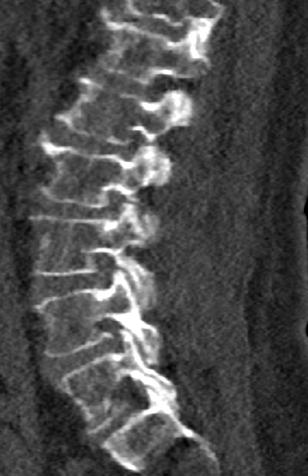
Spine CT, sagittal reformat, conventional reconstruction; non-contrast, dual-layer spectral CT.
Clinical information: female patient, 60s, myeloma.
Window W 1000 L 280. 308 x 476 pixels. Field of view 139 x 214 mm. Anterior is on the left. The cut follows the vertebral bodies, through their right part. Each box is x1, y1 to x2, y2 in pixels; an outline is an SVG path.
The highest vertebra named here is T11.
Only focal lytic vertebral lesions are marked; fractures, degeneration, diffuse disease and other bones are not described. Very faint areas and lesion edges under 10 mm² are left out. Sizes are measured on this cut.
Levels shown: T11 to L5.
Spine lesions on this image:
| Finding | Size | Location |
|---|---|---|
| osteolytic lesion | partly shown | x1=135 y1=0 x2=208 y2=20 |
| osteolytic lesion | 15 x 10 mm | x1=124 y1=40 x2=150 y2=65 |
| osteolytic lesion | 10 x 6 mm | x1=157 y1=52 x2=177 y2=66 |
| osteolytic lesion | 28 x 19 mm | outline M101 92L129 99L134 110L143 118L133 125L126 126L128 132L126 138H117L113 133L112 126L122 115L120 113H110L95 127L84 128L86 120L83 108L93 103Z |
| osteolytic lesion | 26 x 18 mm | outline M76 156L85 159L88 168L98 161L112 163L117 166L118 174L101 184L96 191L88 190L81 197L77 195L71 197L69 195L72 186L77 184L79 180L70 171L68 163Z |
| osteolytic lesion | 14 x 8 mm | x1=37 y1=220 x2=67 y2=239 |
| osteolytic lesion | 10 x 7 mm | x1=68 y1=247 x2=84 y2=267 |
| osteolytic lesion | 8 x 5 mm | x1=69 y1=317 x2=80 y2=333 |
| osteolytic lesion | 5 x 3 mm | x1=70 y1=380 x2=77 y2=389 |
| osteolytic lesion | 11 x 6 mm | in 2 parts (size of the first), x1=88 y1=384 x2=106 y2=404 and x1=98 y1=368 x2=108 y2=377 |